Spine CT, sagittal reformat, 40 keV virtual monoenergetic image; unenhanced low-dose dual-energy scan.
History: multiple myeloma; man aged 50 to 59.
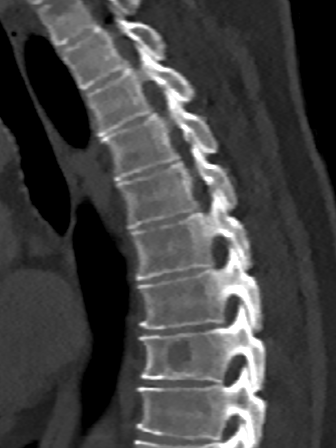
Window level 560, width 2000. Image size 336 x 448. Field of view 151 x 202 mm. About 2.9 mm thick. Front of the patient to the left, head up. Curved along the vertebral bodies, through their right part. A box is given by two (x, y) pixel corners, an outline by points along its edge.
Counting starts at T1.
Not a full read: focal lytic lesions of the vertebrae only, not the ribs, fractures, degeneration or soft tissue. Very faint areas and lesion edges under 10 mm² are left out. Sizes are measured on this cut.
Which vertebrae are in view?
Levels shown: T1 to T10.
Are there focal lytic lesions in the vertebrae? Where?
Osteolytic lesion, partly visible, at (45, 0)-(74, 14).
Osteolytic lesion, 1.4 x 1.1 cm, at (168, 340)-(191, 369).